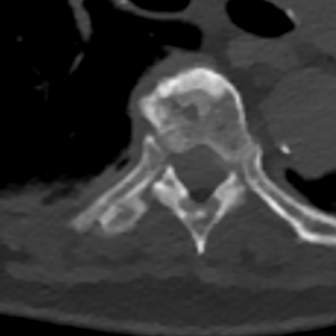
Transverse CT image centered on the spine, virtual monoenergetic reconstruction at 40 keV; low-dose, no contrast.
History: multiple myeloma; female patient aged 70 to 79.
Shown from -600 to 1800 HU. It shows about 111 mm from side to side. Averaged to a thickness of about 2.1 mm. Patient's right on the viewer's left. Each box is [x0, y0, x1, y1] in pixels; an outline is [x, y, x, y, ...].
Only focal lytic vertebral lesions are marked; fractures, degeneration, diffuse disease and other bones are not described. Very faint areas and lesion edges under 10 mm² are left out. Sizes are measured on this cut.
Region: thoracic spine.
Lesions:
- 12 mm focal lytic lesion, outline [169, 98, 173, 98, 183, 108, 195, 106, 197, 119, 191, 120, 178, 108, 170, 106, 167, 102].